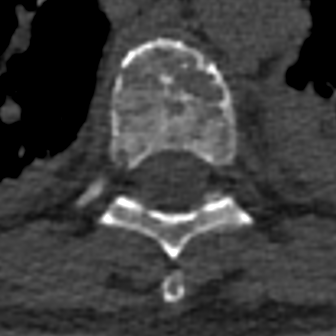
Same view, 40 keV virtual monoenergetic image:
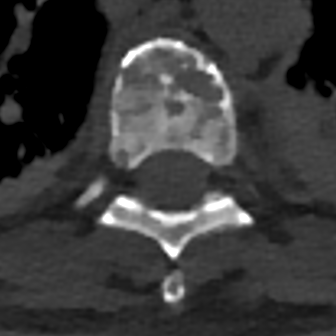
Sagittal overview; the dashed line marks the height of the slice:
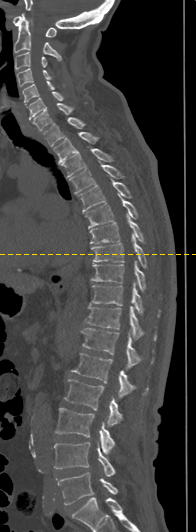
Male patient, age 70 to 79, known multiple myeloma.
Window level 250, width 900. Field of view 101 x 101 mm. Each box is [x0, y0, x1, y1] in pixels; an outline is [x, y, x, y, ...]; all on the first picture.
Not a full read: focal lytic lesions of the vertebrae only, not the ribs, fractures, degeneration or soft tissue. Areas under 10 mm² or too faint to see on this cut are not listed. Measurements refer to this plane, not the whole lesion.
First image: spine CT, axial close-up, standard (polyenergetic) image; low-dose technique without contrast.
Levels in the slice: T7 and T8.
Findings:
5 x 3 mm osteolytic lesion, at [117, 149, 127, 164]. Osteolytic lesion, 25 x 8 mm, seen as 2 separate areas, of which the first was measured, outline [156, 48, 169, 52, 173, 61, 181, 60, 181, 67, 185, 70, 192, 68, 210, 74, 211, 84, 222, 92, 222, 97, 214, 102, 208, 102, 182, 87, 178, 88, 170, 68, 164, 64, 164, 59, 155, 56] and [122, 64, 157, 85]; mean about 70 HU.
Total: two osteolytic lesions. Largest: 25 x 8 mm.